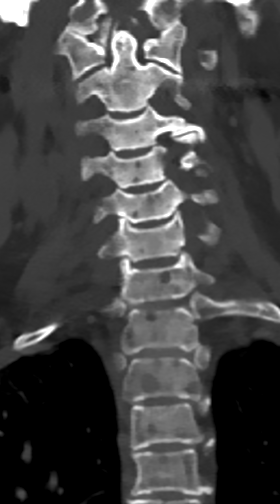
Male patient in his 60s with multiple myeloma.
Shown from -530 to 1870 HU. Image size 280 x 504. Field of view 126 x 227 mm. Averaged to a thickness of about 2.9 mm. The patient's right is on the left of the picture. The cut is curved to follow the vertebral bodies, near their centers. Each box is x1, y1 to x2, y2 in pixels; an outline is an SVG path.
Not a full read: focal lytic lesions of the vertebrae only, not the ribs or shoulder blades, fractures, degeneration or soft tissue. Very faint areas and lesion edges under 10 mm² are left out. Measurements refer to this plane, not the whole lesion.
Spine CT, coronal reformat, virtual monoenergetic reconstruction at 40 keV; low-dose technique without contrast.
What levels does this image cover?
The image shows C1 to T5.
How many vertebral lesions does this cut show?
Six focal osteolytic lesions.
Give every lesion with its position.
Focal osteolytic lesion, 6 by 5 mm, at x1=158 y1=271 x2=169 y2=283.
Focal osteolytic lesion, 5 by 5 mm, at x1=146 y1=310 x2=156 y2=320.
Focal osteolytic lesion, 11 by 8 mm, at x1=140 y1=374 x2=159 y2=391.
Focal osteolytic lesion, 8 by 6 mm, at x1=184 y1=381 x2=199 y2=393.
Focal osteolytic lesion, 5 by 4 mm, at x1=148 y1=424 x2=156 y2=434.
Focal osteolytic lesion, 12 by 4 mm, at x1=183 y1=456 x2=192 y2=482.